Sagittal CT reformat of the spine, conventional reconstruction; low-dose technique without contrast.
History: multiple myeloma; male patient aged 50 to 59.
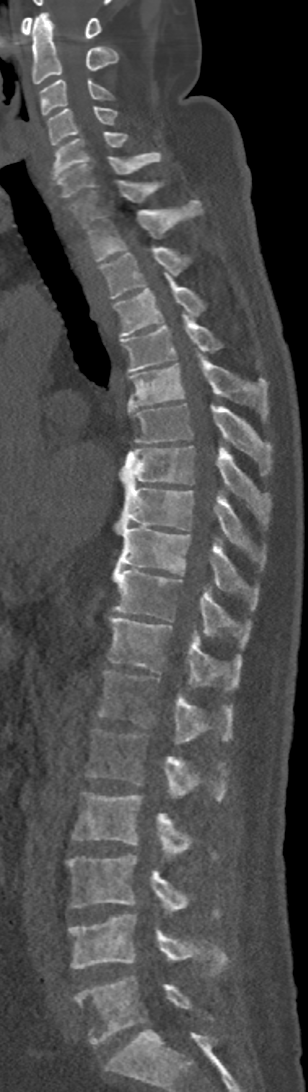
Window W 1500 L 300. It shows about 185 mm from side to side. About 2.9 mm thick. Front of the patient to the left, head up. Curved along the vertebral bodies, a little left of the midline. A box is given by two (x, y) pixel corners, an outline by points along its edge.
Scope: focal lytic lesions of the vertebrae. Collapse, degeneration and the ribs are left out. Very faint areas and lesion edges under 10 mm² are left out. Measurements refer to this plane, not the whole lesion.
Levels shown: C1 to L5.
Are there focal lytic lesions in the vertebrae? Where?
Focal lytic lesion, 0.7 x 0.5 cm, at (122, 707)-(130, 718).
Focal lytic lesion, 0.7 x 0.6 cm, at (75, 887)-(85, 897).
Focal lytic lesion, 2.0 x 1.1 cm, outline (88, 997) (91, 998) (90, 1002) (95, 1006) (95, 1009) (100, 1015) (100, 1018) (103, 1020) (103, 1023) (99, 1028) (97, 1028) (95, 1025) (93, 1025) (90, 1028) (88, 1027) (83, 1018) (83, 1000).